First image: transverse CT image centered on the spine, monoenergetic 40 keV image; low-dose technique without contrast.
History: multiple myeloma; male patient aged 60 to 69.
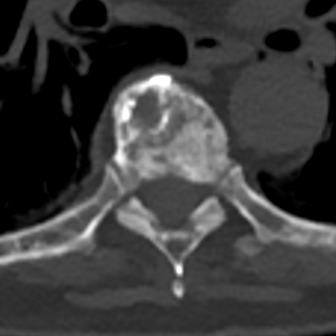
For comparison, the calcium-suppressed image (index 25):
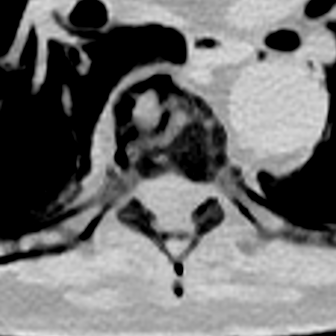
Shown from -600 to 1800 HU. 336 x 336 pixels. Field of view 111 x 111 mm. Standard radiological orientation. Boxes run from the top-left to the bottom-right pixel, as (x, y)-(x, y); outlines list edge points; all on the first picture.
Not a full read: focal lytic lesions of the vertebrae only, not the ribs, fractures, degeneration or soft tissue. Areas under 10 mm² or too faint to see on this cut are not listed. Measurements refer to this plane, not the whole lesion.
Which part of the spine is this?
The slice lies in the thoracic spine.
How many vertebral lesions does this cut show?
One focal lytic lesion.
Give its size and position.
Focal lytic lesion, 11 x 9 mm, at (132, 94)-(158, 126).